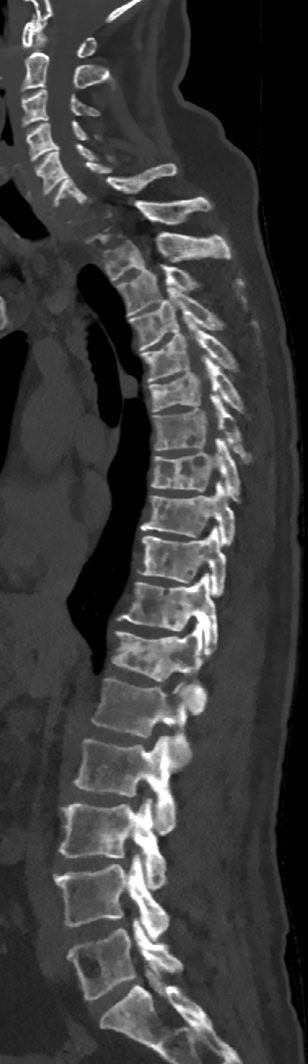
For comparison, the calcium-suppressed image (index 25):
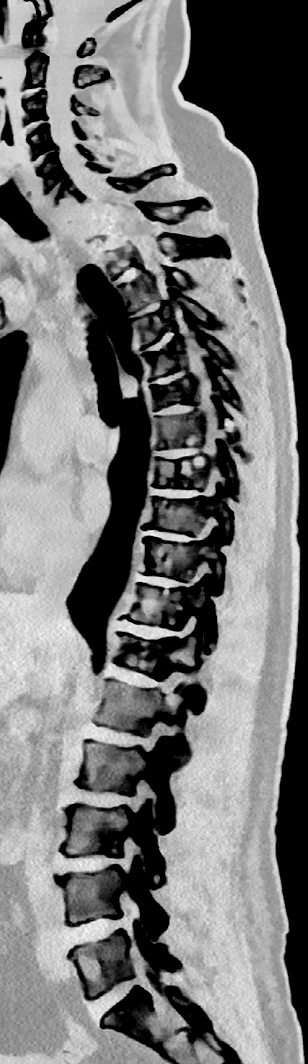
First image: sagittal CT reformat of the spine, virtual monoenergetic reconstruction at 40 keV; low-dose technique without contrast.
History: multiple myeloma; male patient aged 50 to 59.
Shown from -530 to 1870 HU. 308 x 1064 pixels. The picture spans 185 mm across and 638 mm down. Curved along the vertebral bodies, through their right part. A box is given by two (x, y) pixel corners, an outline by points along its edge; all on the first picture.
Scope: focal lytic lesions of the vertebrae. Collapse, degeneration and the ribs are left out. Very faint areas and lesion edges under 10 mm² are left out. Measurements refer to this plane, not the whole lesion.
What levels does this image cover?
The image shows C1 to L5.
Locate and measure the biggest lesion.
Osteolytic lesion, 30 mm, outline (66, 192) (80, 205) (90, 205) (93, 202) (100, 203) (104, 206) (106, 215) (100, 221) (67, 217) (57, 210) (60, 205) (59, 201) (65, 197).
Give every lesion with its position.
Osteolytic lesion, 30 mm, outline (66, 192) (80, 205) (90, 205) (93, 202) (100, 203) (104, 206) (106, 215) (100, 221) (67, 217) (57, 210) (60, 205) (59, 201) (65, 197).
Osteolytic lesion, 12 mm, seen as 2 separate areas, of which the first was measured, (111, 260)-(128, 272) and (106, 252)-(116, 259).
Osteolytic lesion, 7 mm, at (126, 285)-(132, 294).
Osteolytic lesion, 8 mm, at (153, 317)-(161, 329).
Osteolytic lesion, 14 mm, at (155, 356)-(173, 374).
Osteolytic lesion, 6 mm, at (188, 436)-(196, 445).
Osteolytic lesion, 6 mm, at (225, 420)-(231, 428).
Osteolytic lesion, 10 mm, at (160, 462)-(172, 476).
Osteolytic lesion, 9 mm, at (181, 462)-(191, 475).
Osteolytic lesion, 7 mm, at (194, 457)-(203, 466).
Osteolytic lesion, 8 mm, at (158, 502)-(165, 513).
Osteolytic lesion, 6 mm, at (139, 563)-(144, 571).
Osteolytic lesion, 10 mm, seen as 2 separate areas, of which the first was measured, (165, 559)-(172, 574) and (157, 548)-(162, 555).
Osteolytic lesion, 21 mm, at (141, 589)-(161, 622).
Osteolytic lesion, 12 mm, at (127, 655)-(146, 669).
Osteolytic lesion, 15 mm, at (170, 649)-(193, 665).
Osteolytic lesion, 9 mm, at (166, 694)-(181, 707).
Osteolytic lesion, 9 mm, at (88, 769)-(97, 783).
Osteolytic lesion, 12 mm, at (111, 756)-(129, 773).
Osteolytic lesion, 19 mm, at (79, 952)-(100, 978).